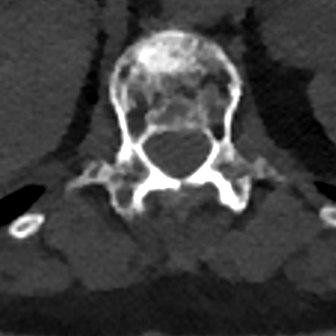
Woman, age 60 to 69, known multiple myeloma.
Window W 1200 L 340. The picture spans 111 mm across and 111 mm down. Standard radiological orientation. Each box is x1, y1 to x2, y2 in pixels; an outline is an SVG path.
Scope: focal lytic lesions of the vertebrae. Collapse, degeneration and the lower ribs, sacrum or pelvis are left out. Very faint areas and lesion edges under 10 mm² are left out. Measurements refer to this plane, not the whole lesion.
Axial CT of the spine, zoomed in, 40 keV virtual monoenergetic image; low-dose technique without contrast.
Region: lumbar spine.
Recorded lesions:
1.6 x 1.0 cm focal lytic lesion, in 4 parts (size of the first), outline M131 90L140 93L148 104L154 102L155 93L159 95L158 106L151 107L145 113L144 129L137 136H134L127 128V112L136 105V100L130 93Z, outline M220 69L230 77L227 96L224 98L219 96V88L214 83H208L201 89L198 87L207 73L217 72Z, x1=178 y1=87 x2=194 y2=98 and x1=118 y1=63 x2=131 y2=79.
1.1 x 0.5 cm focal lytic lesion, at x1=210 y1=108 x2=224 y2=139.